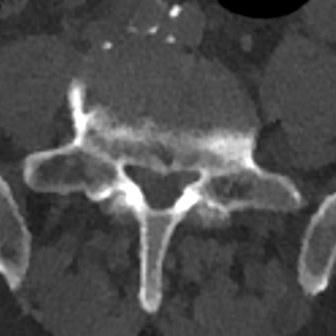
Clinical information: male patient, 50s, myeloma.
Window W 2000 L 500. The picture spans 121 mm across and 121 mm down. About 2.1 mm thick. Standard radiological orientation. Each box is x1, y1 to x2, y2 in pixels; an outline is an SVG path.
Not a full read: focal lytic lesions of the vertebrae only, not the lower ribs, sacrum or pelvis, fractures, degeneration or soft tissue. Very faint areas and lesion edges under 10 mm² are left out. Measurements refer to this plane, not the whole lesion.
Axial CT slice, enlarged on the vertebra, monoenergetic 40 keV image; low-dose technique without contrast.
Lumbar spine.
Vertebra: x1=23 y1=84 x2=299 y2=311.
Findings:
Osteolytic lesion, 10 mm, at x1=40 y1=157 x2=63 y2=180.
Summary: one osteolytic lesion.